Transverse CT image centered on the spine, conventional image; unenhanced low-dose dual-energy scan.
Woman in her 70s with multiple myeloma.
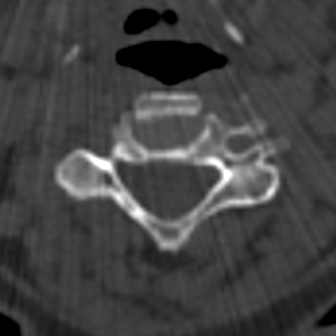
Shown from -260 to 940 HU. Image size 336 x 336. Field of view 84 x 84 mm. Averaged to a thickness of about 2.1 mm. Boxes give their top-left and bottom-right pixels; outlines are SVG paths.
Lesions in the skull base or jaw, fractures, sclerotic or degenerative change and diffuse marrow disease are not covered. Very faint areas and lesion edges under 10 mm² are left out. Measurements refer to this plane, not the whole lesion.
Cervical spine.
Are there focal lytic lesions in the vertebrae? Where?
No lytic lesion was outlined on this cut.